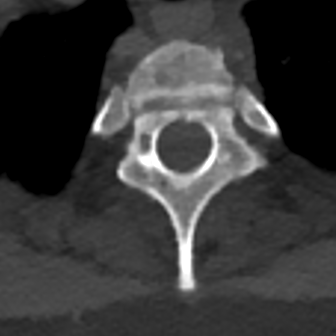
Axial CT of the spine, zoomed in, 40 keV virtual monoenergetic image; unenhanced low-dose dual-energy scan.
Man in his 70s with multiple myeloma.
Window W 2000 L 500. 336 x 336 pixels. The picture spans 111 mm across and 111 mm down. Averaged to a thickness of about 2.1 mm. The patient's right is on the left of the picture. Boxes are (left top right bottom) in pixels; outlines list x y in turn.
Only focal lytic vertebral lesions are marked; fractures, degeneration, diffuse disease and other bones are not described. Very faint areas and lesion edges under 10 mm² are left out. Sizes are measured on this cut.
Thoracic spine.
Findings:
| Label | Size on this cut | Position |
|---|---|---|
| osteolytic lesion | 5 x 4 mm | (155 72 166 83) |